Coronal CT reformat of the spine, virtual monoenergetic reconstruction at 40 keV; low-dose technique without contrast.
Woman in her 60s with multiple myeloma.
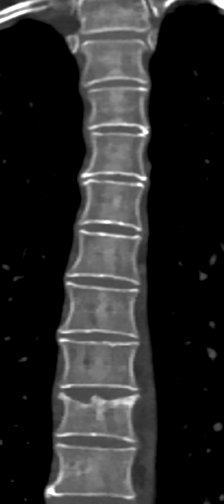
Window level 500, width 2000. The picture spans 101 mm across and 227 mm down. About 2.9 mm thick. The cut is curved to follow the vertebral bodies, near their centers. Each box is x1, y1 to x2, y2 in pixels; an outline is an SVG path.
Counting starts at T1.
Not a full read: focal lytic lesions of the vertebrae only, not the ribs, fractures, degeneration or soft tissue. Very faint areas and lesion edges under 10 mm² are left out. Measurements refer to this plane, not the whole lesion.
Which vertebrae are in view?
Vertebrae in view: T1 to T10.
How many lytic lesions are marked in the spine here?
Four osteolytic lesions.
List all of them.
Partly shown osteolytic lesion, at x1=120 y1=0 x2=139 y2=6.
8 x 4 mm osteolytic lesion, at x1=131 y1=154 x2=139 y2=172.
9 x 5 mm osteolytic lesion, at x1=83 y1=303 x2=95 y2=321.
5 x 3 mm osteolytic lesion, at x1=83 y1=355 x2=89 y2=365.